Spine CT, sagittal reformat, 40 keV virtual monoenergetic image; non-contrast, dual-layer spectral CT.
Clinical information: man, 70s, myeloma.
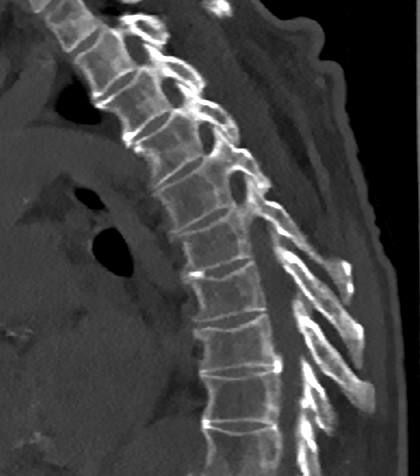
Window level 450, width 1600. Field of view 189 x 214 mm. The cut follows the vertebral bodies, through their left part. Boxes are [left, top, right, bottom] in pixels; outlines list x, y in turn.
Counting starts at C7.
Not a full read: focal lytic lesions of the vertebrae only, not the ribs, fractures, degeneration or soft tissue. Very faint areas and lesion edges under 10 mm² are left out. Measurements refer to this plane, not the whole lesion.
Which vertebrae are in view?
Levels shown: C7 to T10.
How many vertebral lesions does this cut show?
Five lytic lesions.
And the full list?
1.0 x 0.5 cm lytic lesion, at [56, 1, 71, 19].
1.3 x 0.9 cm lytic lesion, at [113, 92, 141, 112].
1.6 x 0.8 cm lytic lesion, outline [151, 138, 169, 138, 176, 141, 166, 143, 163, 148, 164, 155, 160, 155, 156, 153, 153, 148, 143, 146, 143, 142, 148, 141].
0.8 x 0.5 cm lytic lesion, at [221, 336, 232, 353].
1.8 x 1.2 cm lytic lesion, at [214, 433, 243, 467].